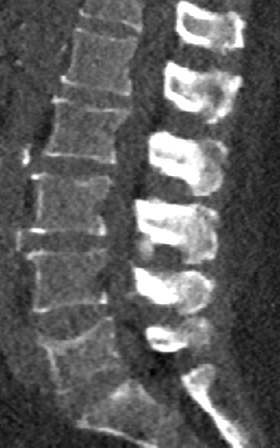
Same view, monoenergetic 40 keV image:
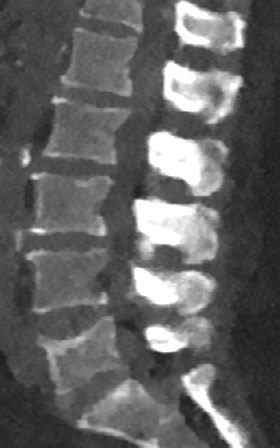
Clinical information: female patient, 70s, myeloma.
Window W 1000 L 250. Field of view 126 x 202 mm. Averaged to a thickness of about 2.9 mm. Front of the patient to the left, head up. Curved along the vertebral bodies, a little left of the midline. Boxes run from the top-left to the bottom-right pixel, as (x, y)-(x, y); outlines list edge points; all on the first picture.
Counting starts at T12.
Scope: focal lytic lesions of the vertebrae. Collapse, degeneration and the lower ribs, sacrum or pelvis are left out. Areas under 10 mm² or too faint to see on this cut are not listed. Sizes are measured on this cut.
First image: sagittal reconstruction of a spine CT, conventional reconstruction; non-contrast, dual-layer spectral CT.
Levels shown: T12 to L5.
Levels:
T12: (79, 0)-(245, 52)
L1: (62, 28)-(241, 121)
L2: (44, 97)-(221, 196)
L3: (29, 172)-(217, 261)
L4: (27, 248)-(214, 313)
L5: (38, 318)-(213, 392)
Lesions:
No lytic lesion is recorded on this cut.